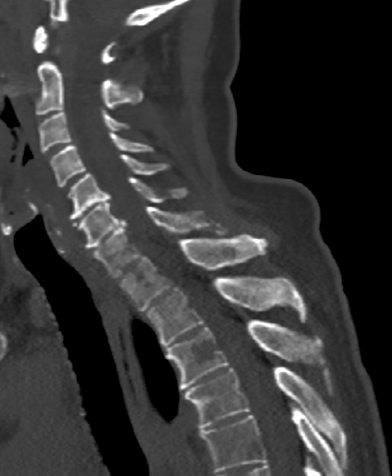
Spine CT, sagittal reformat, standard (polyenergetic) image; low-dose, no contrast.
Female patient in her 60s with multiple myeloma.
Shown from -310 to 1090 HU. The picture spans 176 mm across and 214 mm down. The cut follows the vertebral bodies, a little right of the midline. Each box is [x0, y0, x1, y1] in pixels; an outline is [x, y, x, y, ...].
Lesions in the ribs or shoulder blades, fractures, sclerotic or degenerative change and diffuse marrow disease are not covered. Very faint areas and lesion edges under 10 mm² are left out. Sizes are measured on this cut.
Vertebrae in view: C1 to T6.
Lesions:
- 1.1 x 0.9 cm lytic lesion, at [192, 340, 214, 362].
- 0.6 x 0.3 cm lytic lesion, at [253, 443, 260, 453].